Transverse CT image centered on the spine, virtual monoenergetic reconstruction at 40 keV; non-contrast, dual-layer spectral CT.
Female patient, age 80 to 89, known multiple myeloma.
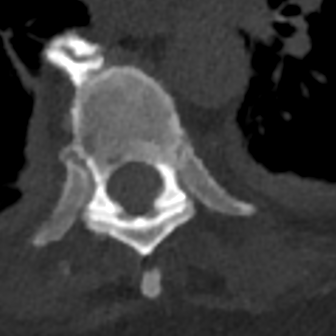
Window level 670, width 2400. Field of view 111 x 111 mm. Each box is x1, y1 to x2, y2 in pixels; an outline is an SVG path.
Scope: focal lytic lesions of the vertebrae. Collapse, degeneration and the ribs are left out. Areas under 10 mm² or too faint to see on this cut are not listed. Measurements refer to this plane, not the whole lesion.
Thoracic spine.
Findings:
6 x 4 mm osteolytic lesion, at x1=81 y1=134 x2=94 y2=152.
In all, one osteolytic lesion on this image.